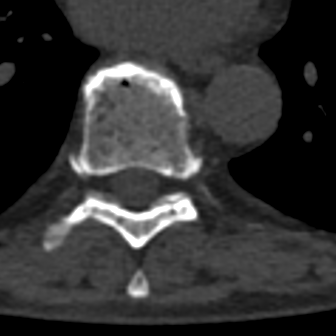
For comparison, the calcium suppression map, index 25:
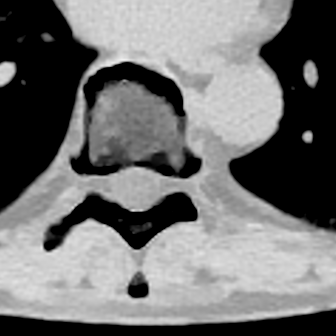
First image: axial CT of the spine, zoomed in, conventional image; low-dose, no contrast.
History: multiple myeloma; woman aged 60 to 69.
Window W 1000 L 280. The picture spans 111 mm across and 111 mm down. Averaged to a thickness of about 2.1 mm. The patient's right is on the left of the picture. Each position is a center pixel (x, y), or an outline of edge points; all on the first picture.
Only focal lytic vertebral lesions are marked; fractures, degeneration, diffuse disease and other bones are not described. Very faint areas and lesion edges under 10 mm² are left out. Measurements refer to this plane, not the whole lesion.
Region: thoracic spine.
Levels in the slice: T7 and T8.
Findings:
6 by 5 mm focal osteolytic lesion, at center (106, 101).
In all, one focal osteolytic lesion on this image.